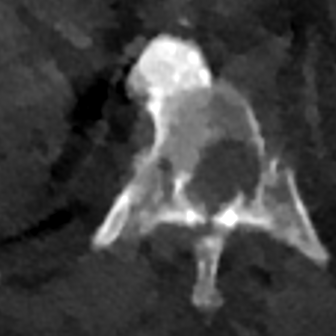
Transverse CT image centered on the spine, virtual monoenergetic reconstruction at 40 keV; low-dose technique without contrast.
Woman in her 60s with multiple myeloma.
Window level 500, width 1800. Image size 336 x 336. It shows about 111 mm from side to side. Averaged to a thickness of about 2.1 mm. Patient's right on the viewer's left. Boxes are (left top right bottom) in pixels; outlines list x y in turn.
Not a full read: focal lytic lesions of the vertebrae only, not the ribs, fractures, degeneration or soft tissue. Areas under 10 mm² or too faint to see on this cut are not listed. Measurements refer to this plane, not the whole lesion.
Thoracic spine.
The vertebra's cross-section is at (122 40 287 240).
Recorded lesions:
| Label | Size on this cut | Position |
|---|---|---|
| osteolytic lesion | 15 by 4 mm | outline (163 158 171 162 171 171 165 176 165 179 171 183 166 202 164 201 164 173 158 168) |
| osteolytic lesion | 22 by 15 mm | outline (221 138 228 141 244 141 257 156 259 161 257 183 251 190 250 198 244 192 243 180 238 175 226 169 203 169 200 166 205 156 205 148) |